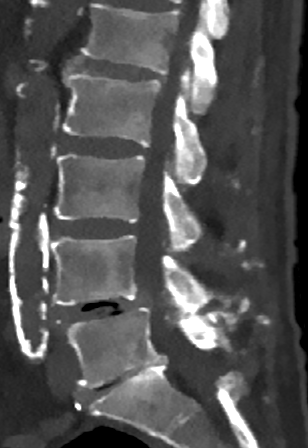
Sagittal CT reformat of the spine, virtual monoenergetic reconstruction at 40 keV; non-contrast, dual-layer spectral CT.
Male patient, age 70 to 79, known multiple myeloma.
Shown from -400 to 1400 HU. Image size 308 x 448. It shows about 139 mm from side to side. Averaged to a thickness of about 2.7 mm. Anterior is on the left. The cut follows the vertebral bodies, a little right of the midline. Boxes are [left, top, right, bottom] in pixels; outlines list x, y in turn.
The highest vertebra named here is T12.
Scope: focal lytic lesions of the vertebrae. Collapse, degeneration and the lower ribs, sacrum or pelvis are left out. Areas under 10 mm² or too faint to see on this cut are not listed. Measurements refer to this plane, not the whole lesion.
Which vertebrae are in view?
The image shows T12 to L5.
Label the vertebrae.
T12: [170, 0, 228, 38]; L1: [81, 2, 216, 113]; L2: [63, 72, 206, 182]; L3: [55, 154, 198, 250]; L4: [51, 234, 246, 318]; L5: [67, 308, 268, 387]
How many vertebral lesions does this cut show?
No lytic lesion was outlined on this cut.